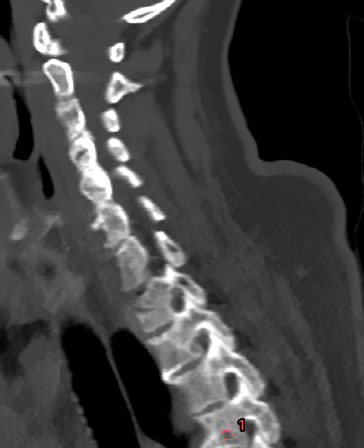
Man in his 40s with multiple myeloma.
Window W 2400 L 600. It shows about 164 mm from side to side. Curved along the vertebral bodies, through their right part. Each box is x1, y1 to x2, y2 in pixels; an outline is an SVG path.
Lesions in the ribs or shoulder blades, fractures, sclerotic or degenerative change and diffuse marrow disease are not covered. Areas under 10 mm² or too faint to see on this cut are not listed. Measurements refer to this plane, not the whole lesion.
Spine CT, sagittal reformat, monoenergetic 40 keV image; low-dose technique without contrast.
Vertebrae in view: C1 to T5.
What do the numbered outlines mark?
1. Osteolytic lesion, 5 x 3 mm, at x1=222 y1=431 x2=232 y2=438.